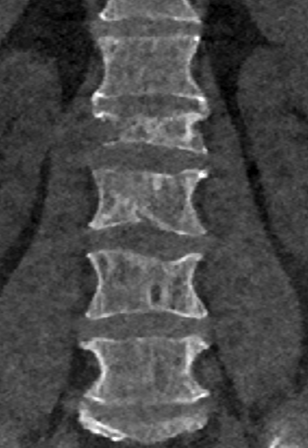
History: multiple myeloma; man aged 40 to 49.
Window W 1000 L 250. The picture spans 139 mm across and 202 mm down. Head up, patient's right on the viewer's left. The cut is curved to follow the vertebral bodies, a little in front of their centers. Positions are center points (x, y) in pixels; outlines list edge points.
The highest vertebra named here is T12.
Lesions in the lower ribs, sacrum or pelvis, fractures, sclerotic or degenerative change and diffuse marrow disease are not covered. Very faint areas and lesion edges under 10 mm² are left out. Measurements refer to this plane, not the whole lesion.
Spine CT, coronal reformat, standard (polyenergetic) image; low-dose, no contrast.
Levels shown: T12 to L5.
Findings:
Lytic lesion, 1.2 x 0.9 cm, at center (115, 128); about 60 HU inside. Lytic lesion, 0.6 x 0.4 cm, at center (195, 143). 2.0 x 1.8 cm lytic lesion, at center (165, 203); about 80 HU inside. Lytic lesion, 0.8 x 0.5 cm, at center (156, 292). 1.8 x 0.5 cm lytic lesion, at center (177, 289); about 60 HU inside. 1.0 x 0.5 cm lytic lesion, in 2 parts (size of the first), center (172, 357) and center (158, 369).
Total: six lytic lesions. The largest measures 2.0 x 1.8 cm.